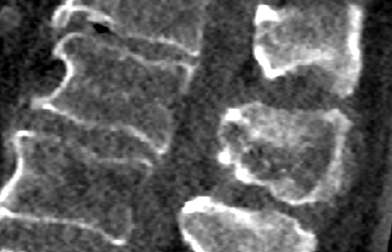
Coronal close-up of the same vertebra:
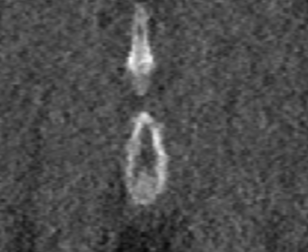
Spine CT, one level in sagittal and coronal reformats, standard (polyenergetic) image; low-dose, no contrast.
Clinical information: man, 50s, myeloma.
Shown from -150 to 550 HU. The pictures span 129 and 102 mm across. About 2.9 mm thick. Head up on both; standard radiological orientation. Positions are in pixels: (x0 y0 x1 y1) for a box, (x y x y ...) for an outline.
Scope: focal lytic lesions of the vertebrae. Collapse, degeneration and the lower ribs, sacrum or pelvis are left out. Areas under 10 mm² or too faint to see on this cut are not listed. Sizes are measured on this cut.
Lumbar spine.
The pictures are centered on L2. Also in view: L1 and L3.
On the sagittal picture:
[{"label": "focal lytic lesion", "size": "1.2 x 0.7 cm", "location": "(306 142 332 173)", "density": "mean about 40 HU"}]
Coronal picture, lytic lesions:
[{"label": "focal lytic lesion", "size": "1.0 x 0.6 cm", "location": "(135 144 154 173)", "density": "mean about 40 HU"}]
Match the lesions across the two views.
The lesion at (306 142 332 173) (sagittal) is the one at (135 144 154 173) (coronal): 9 mm front to back, 6 mm side to side, 10 mm tall.